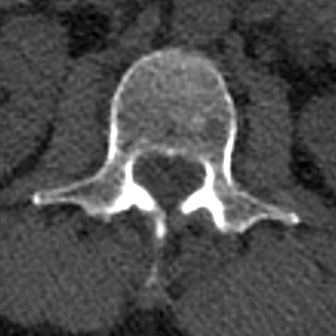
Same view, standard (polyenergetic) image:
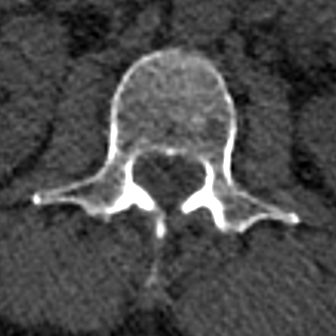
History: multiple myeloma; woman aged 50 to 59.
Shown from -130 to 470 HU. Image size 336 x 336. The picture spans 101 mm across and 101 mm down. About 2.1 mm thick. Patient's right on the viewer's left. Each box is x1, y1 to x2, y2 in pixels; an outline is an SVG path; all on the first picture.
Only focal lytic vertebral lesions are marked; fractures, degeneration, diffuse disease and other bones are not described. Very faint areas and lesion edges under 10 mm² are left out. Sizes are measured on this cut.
Top picture: spine CT, axial close-up, virtual monoenergetic reconstruction at 80 keV; non-contrast, dual-layer spectral CT.
The slice lies in the lumbar spine.
This is L2.
Vertebra: x1=34 y1=49 x2=297 y2=234.
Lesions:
Focal lytic lesion, 8 by 7 mm, at x1=200 y1=118 x2=224 y2=144.
Summary: one focal lytic lesion.